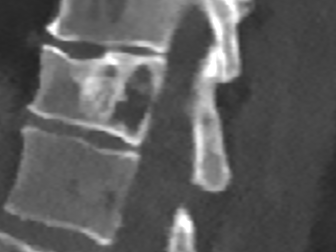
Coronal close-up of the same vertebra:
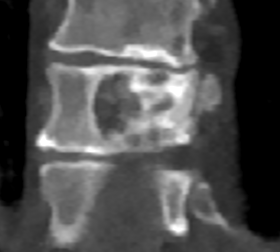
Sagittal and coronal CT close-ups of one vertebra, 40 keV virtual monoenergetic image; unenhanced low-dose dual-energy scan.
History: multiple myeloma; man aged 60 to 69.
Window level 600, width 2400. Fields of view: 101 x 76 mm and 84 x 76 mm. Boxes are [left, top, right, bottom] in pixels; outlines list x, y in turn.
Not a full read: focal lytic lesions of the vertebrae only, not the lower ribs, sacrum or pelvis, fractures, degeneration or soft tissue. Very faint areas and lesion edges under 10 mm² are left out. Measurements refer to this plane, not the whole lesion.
Region: thoracic and lumbar spine.
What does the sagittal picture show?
- Lytic lesion, partly visible, at [105, 0, 123, 22].
- Lytic lesion, 19 x 9 mm, outline [139, 67, 145, 67, 149, 71, 150, 82, 139, 84, 137, 91, 145, 93, 151, 101, 147, 104, 137, 128, 133, 130, 122, 120, 112, 117, 112, 114, 117, 104, 127, 100, 125, 86, 132, 80].
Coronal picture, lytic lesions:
Lytic lesion, partly visible, at [173, 0, 181, 19].
Lytic lesion, 19 x 8 mm, at [95, 74, 124, 134].
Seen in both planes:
The lesion at [112, 67, 151, 130] (sagittal) is the one at [95, 74, 124, 134] (coronal).